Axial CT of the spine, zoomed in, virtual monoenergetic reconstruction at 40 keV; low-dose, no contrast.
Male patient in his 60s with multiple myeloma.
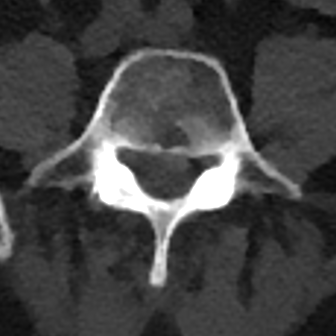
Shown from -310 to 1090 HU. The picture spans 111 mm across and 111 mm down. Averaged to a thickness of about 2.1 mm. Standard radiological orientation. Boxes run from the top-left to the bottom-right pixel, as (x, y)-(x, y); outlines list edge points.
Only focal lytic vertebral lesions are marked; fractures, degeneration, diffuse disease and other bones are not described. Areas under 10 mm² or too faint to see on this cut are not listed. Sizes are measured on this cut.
The slice lies in the lumbar spine.
The vertebra's cross-section is at (29, 50)-(300, 283).
Lesions:
| Finding | Size | Location |
|---|---|---|
| focal lytic lesion | 10 by 6 mm | (158, 129)-(188, 148) |